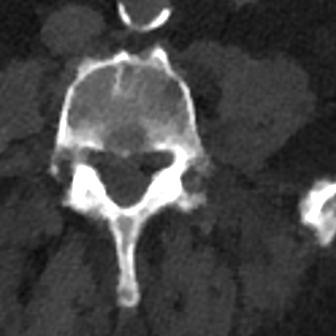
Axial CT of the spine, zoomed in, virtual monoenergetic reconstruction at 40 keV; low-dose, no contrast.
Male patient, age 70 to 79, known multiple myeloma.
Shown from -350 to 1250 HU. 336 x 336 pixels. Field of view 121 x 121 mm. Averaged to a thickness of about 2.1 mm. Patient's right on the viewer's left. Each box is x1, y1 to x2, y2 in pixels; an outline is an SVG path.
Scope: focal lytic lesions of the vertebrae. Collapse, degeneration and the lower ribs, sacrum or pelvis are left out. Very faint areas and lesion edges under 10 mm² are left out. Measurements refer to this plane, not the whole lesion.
Region: lumbar spine.
Level: L4.
L4 lies at x1=52 y1=49 x2=205 y2=306.
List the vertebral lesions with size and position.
| Finding | Size | Location |
|---|---|---|
| lytic lesion | 7 by 6 mm | x1=164 y1=80 x2=181 y2=99 |